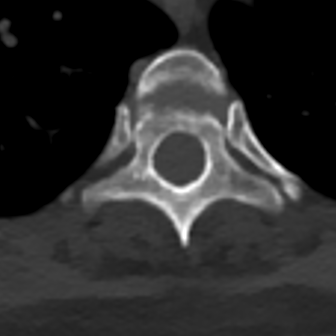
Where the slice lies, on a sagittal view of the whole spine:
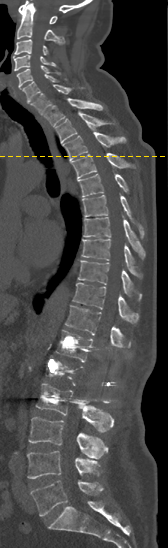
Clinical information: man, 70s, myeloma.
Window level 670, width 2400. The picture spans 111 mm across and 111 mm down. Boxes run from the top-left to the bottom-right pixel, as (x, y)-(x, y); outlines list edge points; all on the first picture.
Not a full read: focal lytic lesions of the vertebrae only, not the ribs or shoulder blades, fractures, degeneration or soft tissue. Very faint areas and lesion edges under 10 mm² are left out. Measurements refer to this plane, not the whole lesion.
Top picture: transverse CT image centered on the spine, virtual monoenergetic reconstruction at 40 keV; low-dose, no contrast.
Levels in the slice: T3 and T4.
Vertebra: (83, 110)-(282, 242).
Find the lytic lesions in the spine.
No lytic lesion was outlined on this cut.